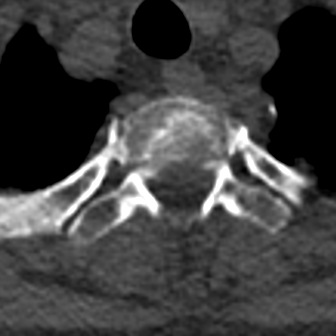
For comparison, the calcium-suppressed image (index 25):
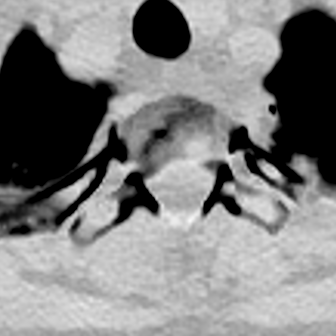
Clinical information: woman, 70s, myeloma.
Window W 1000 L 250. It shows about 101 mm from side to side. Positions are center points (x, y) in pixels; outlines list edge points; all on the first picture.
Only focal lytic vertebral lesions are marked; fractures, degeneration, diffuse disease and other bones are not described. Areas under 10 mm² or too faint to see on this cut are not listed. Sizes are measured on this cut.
First image: axial CT slice, enlarged on the vertebra, conventional reconstruction; low-dose technique without contrast.
The slice lies in the thoracic spine.
Recorded lesions:
No lytic lesion was outlined on this cut.